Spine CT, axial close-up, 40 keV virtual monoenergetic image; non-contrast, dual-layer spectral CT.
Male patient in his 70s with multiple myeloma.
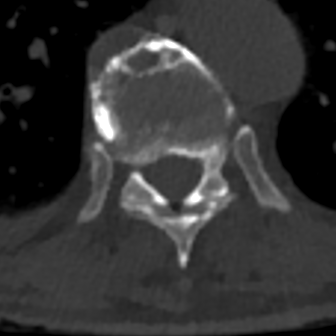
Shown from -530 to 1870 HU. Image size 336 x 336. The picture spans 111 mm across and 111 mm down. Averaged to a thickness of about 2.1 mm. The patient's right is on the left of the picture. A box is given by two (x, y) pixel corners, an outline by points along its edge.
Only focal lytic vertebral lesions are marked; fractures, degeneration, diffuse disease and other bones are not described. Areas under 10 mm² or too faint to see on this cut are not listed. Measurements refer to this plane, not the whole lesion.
The slice lies in the thoracic spine.
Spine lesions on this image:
| Finding | Size | Location |
|---|---|---|
| focal osteolytic lesion | 10 x 6 mm | (128, 51)-(156, 71) |